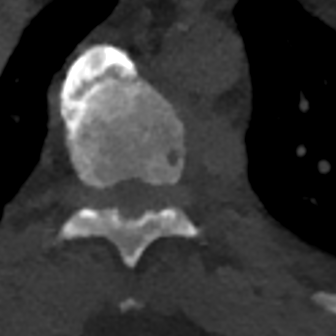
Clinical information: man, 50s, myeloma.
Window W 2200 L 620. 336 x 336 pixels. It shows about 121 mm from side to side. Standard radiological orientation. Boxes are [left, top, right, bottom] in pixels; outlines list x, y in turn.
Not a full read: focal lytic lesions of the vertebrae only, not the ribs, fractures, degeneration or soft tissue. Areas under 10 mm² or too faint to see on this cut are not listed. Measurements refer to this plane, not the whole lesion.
Axial CT of the spine, zoomed in, 40 keV virtual monoenergetic image; low-dose, no contrast.
Thoracic spine.
The vertebra's cross-section is at [61, 47, 198, 266].
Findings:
Lytic lesion, 6 x 4 mm, at [167, 148, 179, 165].
Total: one lytic lesion.